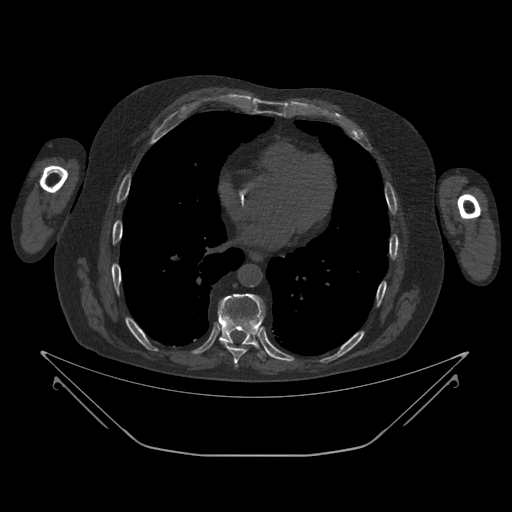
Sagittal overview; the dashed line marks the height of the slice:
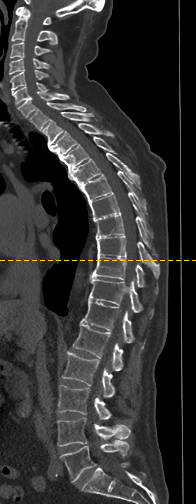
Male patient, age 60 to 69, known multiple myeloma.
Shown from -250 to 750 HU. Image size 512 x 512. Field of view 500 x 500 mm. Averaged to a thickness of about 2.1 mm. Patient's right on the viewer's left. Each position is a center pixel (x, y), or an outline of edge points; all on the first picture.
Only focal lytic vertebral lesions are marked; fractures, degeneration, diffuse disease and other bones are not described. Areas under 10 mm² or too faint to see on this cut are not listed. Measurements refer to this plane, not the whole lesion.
Top picture: transverse CT image of the body, standard (polyenergetic) image; low-dose technique without contrast.
Levels in the slice: T9 and T10.
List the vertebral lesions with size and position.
33 by 21 mm focal osteolytic lesion, outline (243, 297) (250, 298) (255, 302) (258, 311) (253, 316) (249, 314) (248, 316) (237, 316) (233, 319) (229, 314) (226, 314) (226, 305) (228, 307) (230, 304) (233, 303) (233, 301) (234, 304) (235, 302) (235, 306) (238, 307) (238, 299); about 20 HU inside.